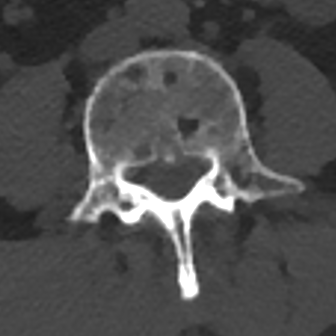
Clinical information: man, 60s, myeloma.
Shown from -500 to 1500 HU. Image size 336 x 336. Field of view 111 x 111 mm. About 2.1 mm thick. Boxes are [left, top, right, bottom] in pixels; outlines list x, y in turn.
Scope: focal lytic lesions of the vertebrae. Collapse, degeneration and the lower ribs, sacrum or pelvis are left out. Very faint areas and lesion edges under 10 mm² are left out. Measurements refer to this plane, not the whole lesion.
Spine CT, axial close-up, virtual monoenergetic reconstruction at 40 keV; non-contrast, dual-layer spectral CT.
Lumbar spine.
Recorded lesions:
[{"label": "focal osteolytic lesion", "size": "7 x 5 mm", "location": "[122, 66, 141, 80]"},
{"label": "focal osteolytic lesion", "size": "6 x 4 mm", "location": "[134, 144, 150, 158]"},
{"label": "focal osteolytic lesion", "size": "6 x 4 mm", "location": "[163, 72, 177, 86]"},
{"label": "focal osteolytic lesion", "size": "7 x 7 mm", "location": "[178, 117, 198, 138]"}]